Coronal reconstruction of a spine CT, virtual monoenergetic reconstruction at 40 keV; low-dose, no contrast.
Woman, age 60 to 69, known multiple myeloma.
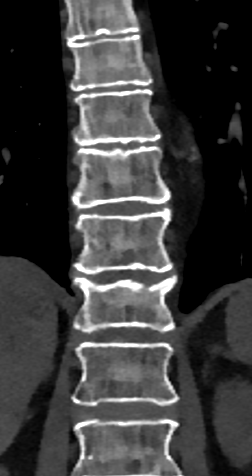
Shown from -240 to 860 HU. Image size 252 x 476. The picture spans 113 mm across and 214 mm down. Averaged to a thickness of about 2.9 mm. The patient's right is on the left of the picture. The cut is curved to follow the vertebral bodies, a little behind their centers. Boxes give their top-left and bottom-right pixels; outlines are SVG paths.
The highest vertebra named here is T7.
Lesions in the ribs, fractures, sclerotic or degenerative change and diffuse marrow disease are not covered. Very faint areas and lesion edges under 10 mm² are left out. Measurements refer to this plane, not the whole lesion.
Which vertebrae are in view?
Levels shown: T7 to L2.
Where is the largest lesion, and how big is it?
2.0 x 1.2 cm focal osteolytic lesion, at x1=130 y1=158 x2=157 y2=195.
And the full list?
0.9 x 0.2 cm focal osteolytic lesion, in 2 parts (size of the first), x1=80 y1=11 x2=85 y2=29 and x1=88 y1=19 x2=95 y2=32.
0.8 x 0.5 cm focal osteolytic lesion, at x1=123 y1=101 x2=133 y2=117.
0.5 x 0.4 cm focal osteolytic lesion, at x1=102 y1=183 x2=111 y2=191.
2.0 x 1.2 cm focal osteolytic lesion, at x1=130 y1=158 x2=157 y2=195.
0.6 x 0.3 cm focal osteolytic lesion, at x1=77 y1=388 x2=85 y2=400.
0.8 x 0.4 cm focal osteolytic lesion, at x1=108 y1=380 x2=117 y2=396.
0.8 x 0.4 cm focal osteolytic lesion, at x1=84 y1=442 x2=92 y2=458.
0.7 x 0.6 cm focal osteolytic lesion, at x1=127 y1=460 x2=140 y2=473.